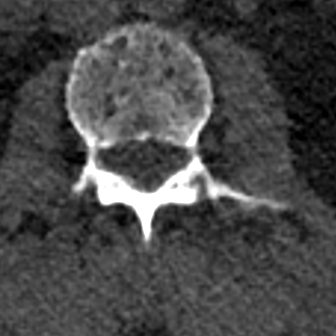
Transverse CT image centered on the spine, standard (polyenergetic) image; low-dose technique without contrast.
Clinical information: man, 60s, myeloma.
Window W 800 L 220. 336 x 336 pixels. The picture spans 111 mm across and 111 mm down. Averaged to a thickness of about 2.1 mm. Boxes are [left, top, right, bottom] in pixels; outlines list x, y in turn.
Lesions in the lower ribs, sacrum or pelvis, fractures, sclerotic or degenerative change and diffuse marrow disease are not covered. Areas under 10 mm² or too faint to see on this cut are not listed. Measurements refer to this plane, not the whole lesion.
Lumbar spine.
The slice passes through L2.
L2 lies at [65, 24, 282, 239].
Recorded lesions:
| Label | Size on this cut | Position |
|---|---|---|
| osteolytic lesion | 7 x 4 mm | [104, 94, 116, 115] |
| osteolytic lesion | 5 x 4 mm | [157, 43, 171, 56] |